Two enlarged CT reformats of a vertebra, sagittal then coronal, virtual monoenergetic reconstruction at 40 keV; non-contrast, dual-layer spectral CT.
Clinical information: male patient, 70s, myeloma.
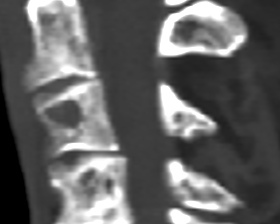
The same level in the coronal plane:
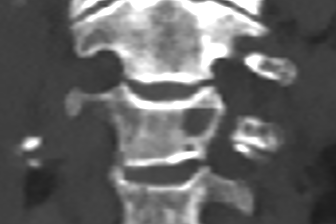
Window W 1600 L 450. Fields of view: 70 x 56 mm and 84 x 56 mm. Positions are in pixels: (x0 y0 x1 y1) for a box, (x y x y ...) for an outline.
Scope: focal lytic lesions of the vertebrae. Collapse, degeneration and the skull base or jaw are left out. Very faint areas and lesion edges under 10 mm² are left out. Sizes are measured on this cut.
The pictures show the cervical spine.
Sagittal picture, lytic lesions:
Focal lytic lesion, 9 mm, at (45 100 78 127).
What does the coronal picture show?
Focal lytic lesion, 7 mm, at (116 104 136 123).
Focal lytic lesion, 9 mm, at (183 108 213 134).
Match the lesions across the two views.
Sagittal (45 100 78 127) matches coronal (183 108 213 134); AP 8 mm, transverse 8 mm, craniocaudal 7 mm.